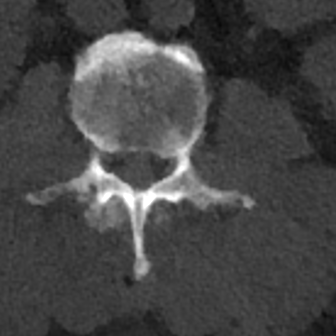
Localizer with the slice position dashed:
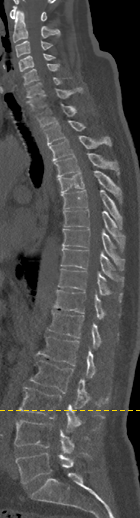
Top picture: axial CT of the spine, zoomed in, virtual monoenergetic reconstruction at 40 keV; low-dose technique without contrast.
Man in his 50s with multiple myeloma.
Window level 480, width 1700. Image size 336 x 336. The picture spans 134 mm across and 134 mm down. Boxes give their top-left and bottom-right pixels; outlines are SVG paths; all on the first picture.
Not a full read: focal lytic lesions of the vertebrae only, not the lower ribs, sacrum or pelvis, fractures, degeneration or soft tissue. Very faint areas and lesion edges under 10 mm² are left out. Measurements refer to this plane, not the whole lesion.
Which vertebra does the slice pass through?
Levels in the slice: L2 and L3.
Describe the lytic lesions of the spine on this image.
No lytic lesion is recorded on this cut.